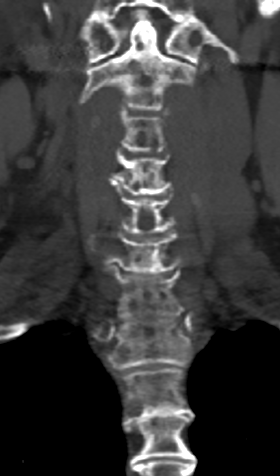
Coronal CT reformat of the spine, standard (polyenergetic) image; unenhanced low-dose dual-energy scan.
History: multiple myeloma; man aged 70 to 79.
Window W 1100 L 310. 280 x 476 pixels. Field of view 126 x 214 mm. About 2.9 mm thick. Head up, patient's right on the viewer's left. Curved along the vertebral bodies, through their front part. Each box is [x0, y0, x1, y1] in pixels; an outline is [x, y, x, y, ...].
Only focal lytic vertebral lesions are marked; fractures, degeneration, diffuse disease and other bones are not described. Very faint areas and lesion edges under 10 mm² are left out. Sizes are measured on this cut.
The image shows C1 to T4.
Lesions:
1.4 x 0.7 cm focal osteolytic lesion, outline [131, 60, 137, 62, 138, 68, 151, 77, 152, 81, 148, 86, 143, 86, 135, 82, 137, 76, 132, 73, 128, 67].
0.6 x 0.5 cm focal osteolytic lesion, in 2 parts (size of the first), [137, 132, 147, 145] and [150, 136, 158, 148].
1.0 x 0.8 cm focal osteolytic lesion, outline [140, 209, 149, 209, 153, 213, 154, 221, 152, 228, 144, 230, 139, 227, 137, 220, 139, 218].
0.9 x 0.6 cm focal osteolytic lesion, at [142, 290, 155, 307].
0.7 x 0.6 cm focal osteolytic lesion, at [117, 345, 129, 360].
0.9 x 0.5 cm focal osteolytic lesion, at [143, 326, 162, 337].
0.7 x 0.6 cm focal osteolytic lesion, at [146, 344, 159, 357].
0.9 x 0.7 cm focal osteolytic lesion, at [126, 400, 142, 416].
0.8 x 0.3 cm focal osteolytic lesion, at [159, 444, 175, 450].